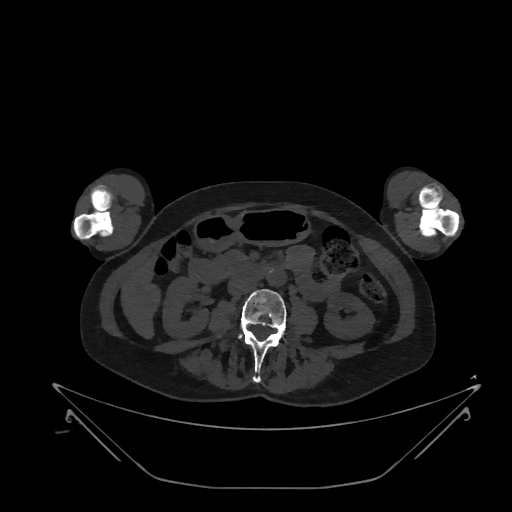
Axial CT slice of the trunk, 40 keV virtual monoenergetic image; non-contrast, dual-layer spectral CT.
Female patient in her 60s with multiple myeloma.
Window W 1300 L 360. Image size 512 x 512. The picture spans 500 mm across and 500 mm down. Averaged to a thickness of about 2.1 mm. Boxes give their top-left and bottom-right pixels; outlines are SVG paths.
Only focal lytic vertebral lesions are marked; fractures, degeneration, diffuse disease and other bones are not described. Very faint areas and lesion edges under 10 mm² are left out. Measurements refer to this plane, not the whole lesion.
Region: lumbar spine.
Level: L3.
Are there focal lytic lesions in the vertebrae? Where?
Focal lytic lesion, 5 x 4 mm, at x1=255 y1=373 x2=258 y2=376. Focal lytic lesion, 15 x 10 mm, at x1=258 y1=314 x2=272 y2=324.
Total: two focal lytic lesions. The largest measures 15 x 10 mm.